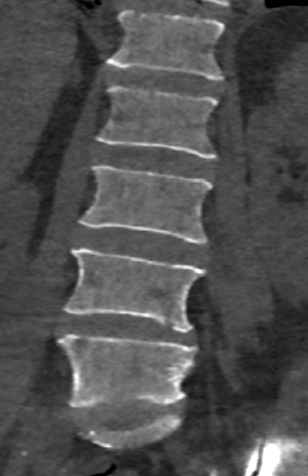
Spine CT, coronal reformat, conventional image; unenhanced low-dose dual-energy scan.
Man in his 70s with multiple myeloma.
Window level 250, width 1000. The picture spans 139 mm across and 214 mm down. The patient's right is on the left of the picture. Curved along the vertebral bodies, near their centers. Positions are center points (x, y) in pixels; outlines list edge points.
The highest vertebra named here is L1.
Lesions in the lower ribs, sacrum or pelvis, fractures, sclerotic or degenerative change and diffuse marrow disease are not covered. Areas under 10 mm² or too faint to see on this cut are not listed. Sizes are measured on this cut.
Levels shown: L1 to L5.
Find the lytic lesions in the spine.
[{"label": "focal osteolytic lesion", "size": "1.4 x 0.8 cm", "location": "center (196, 46)"},
{"label": "focal osteolytic lesion", "size": "0.9 x 0.6 cm", "location": "center (92, 278)"},
{"label": "focal osteolytic lesion", "size": "0.5 x 0.3 cm", "location": "center (81, 343)"}]